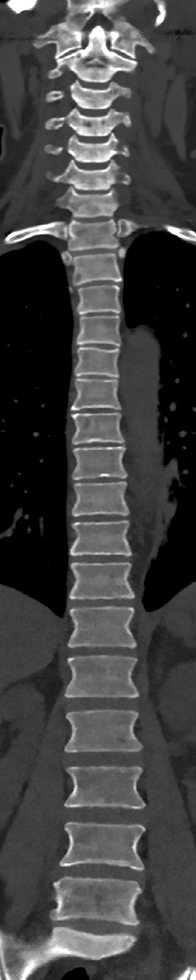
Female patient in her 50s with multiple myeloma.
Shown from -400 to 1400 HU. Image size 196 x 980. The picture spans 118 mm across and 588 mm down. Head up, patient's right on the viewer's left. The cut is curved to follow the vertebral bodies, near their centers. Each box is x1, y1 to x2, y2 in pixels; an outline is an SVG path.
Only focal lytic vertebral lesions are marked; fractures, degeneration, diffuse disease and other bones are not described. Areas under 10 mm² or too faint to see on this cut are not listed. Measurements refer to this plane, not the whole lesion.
Coronal CT reformat of the spine, monoenergetic 40 keV image; low-dose, no contrast.
Levels shown: C1 to L5.
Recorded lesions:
6 x 3 mm lytic lesion, at x1=83 y1=58 x2=92 y2=62.
11 x 2 mm lytic lesion, at x1=86 y1=64 x2=103 y2=67.
6 x 3 mm lytic lesion, at x1=71 y1=204 x2=81 y2=208.
4 x 3 mm lytic lesion, at x1=75 y1=274 x2=80 y2=279.
7 x 5 mm lytic lesion, at x1=95 y1=895 x2=102 y2=905.